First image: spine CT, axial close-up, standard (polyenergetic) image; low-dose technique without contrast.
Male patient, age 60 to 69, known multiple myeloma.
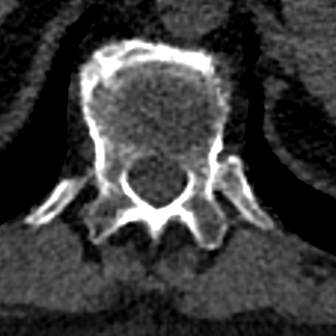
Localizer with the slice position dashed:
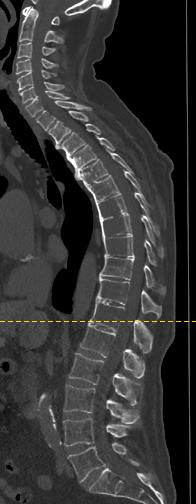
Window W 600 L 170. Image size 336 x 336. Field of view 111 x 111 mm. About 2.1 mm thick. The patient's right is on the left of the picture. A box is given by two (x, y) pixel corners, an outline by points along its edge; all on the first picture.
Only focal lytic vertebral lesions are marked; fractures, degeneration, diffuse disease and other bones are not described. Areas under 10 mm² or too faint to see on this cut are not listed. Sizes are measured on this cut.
The slice passes through T12.
Findings:
Focal lytic lesion, 33 mm, seen as 2 separate areas, of which the first was measured, outline (156, 76) (163, 83) (168, 77) (179, 78) (180, 84) (190, 83) (208, 95) (210, 103) (219, 110) (210, 122) (213, 133) (207, 140) (204, 156) (201, 139) (197, 145) (192, 143) (188, 151) (176, 154) (161, 133) (155, 139) (143, 129) (141, 80) and (125, 80)-(136, 115).